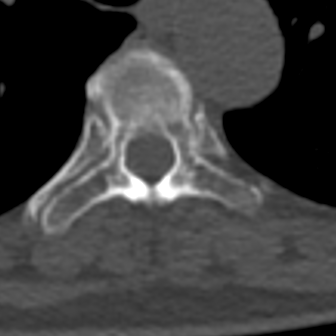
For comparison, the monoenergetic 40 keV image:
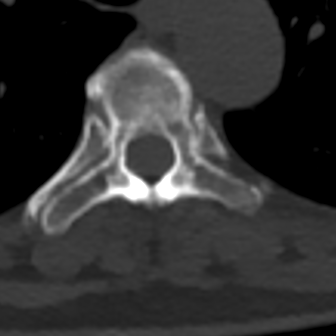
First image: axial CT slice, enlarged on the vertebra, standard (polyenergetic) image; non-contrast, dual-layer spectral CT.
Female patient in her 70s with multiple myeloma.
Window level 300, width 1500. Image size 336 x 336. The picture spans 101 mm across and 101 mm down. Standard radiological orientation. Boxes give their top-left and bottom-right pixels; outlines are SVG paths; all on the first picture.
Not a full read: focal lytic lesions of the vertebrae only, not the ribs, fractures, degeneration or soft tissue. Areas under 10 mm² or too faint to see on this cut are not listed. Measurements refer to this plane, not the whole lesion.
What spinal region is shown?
The slice lies in the thoracic spine.
Vertebra: x1=41 y1=55 x2=259 y2=230.
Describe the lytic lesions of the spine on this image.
No lytic lesion was outlined on this cut.